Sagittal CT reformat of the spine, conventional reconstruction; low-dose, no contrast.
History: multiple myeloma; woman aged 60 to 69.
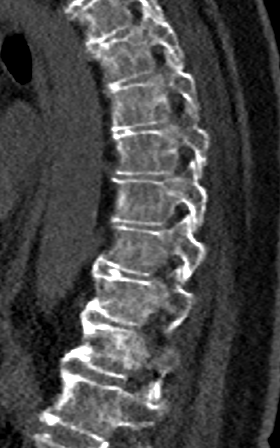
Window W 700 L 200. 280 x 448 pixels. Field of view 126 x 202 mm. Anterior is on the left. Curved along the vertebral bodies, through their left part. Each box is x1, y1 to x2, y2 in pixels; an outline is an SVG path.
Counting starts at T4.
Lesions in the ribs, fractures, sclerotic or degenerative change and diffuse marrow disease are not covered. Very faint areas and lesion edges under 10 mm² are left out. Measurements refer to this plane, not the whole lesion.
Levels shown: T4 to L1.
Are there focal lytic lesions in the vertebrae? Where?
Partly shown osteolytic lesion, at x1=90 y1=0 x2=116 y2=24.
In all, one osteolytic lesion on this image.